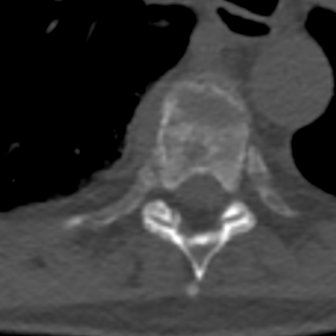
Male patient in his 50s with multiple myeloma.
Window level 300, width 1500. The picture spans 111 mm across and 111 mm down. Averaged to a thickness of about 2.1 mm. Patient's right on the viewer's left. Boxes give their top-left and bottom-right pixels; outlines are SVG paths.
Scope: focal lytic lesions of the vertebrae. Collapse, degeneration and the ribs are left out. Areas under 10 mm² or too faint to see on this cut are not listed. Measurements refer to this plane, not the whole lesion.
Transverse CT image centered on the spine, standard (polyenergetic) image; low-dose, no contrast.
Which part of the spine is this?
Region: thoracic spine.
The slice cuts parts of T5, T6 and T7.
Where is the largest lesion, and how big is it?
Osteolytic lesion, 0.8 x 0.6 cm, at x1=185 y1=143 x2=206 y2=160.
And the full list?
- Osteolytic lesion, 0.6 x 0.4 cm, at x1=163 y1=135 x2=179 y2=148.
- Osteolytic lesion, 0.8 x 0.6 cm, at x1=185 y1=143 x2=206 y2=160.